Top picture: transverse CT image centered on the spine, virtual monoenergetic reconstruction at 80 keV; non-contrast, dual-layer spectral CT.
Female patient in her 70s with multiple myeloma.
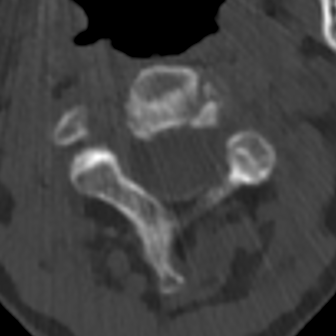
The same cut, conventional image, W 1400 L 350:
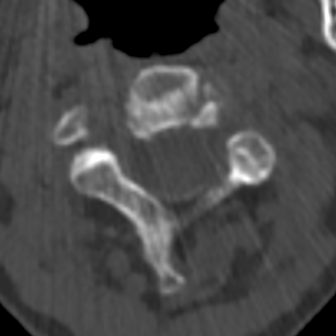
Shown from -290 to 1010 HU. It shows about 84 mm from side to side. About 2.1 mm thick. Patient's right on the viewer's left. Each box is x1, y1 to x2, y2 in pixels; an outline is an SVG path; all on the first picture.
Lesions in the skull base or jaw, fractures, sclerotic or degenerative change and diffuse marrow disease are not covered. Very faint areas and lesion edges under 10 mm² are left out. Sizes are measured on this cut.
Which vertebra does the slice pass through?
The slice cuts parts of C2 and C3.
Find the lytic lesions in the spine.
No focal lytic lesion is marked on this image.